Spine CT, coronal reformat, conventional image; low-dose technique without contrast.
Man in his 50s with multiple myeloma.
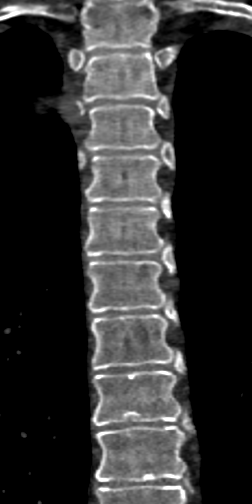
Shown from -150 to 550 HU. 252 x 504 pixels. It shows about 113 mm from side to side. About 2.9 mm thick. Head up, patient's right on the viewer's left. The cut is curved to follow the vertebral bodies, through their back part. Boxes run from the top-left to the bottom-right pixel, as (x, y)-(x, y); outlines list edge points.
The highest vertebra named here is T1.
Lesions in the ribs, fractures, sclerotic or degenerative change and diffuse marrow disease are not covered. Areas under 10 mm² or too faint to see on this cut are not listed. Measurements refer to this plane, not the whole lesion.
Levels shown: T1 to T10.
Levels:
T1: (81, 0)-(158, 49); T2: (83, 52)-(158, 101); T3: (85, 104)-(160, 149); T4: (85, 155)-(160, 201); T5: (85, 207)-(162, 255); T6: (87, 261)-(164, 311); T7: (92, 314)-(173, 368); T8: (92, 370)-(181, 425); T9: (96, 426)-(186, 479); T10: (96, 486)-(186, 503)
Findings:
| Label | Size on this cut | Position |
|---|---|---|
| focal osteolytic lesion | 14 mm, mean about 110 HU | in 2 parts (size of the first), (87, 1)-(113, 27) and (125, 6)-(151, 19) |
| focal osteolytic lesion | 6 mm | (139, 265)-(147, 276) |
| focal osteolytic lesion | 6 mm | (124, 338)-(131, 350) |
| focal osteolytic lesion | 9 mm, mean about 60 HU | (136, 323)-(149, 343) |
| focal osteolytic lesion | 4 mm | (153, 330)-(160, 339) |